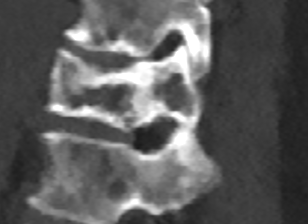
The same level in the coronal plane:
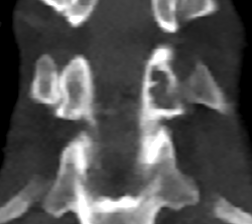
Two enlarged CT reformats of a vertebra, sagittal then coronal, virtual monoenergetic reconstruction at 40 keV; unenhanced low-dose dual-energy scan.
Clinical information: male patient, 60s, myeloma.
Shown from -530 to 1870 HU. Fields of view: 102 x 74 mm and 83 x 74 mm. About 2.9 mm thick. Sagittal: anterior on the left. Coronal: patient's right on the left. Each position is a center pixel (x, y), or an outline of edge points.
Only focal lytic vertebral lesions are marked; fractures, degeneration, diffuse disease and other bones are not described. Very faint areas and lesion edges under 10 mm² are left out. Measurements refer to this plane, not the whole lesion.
Thoracic spine.
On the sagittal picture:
| Label | Size on this cut | Position |
|---|---|---|
| osteolytic lesion | 21 mm | outline (119, 86) (125, 86) (128, 89) (120, 99) (121, 104) (129, 105) (126, 110) (104, 108) (91, 105) (86, 101) (72, 108) (68, 100) (69, 95) (81, 95) (89, 89) (114, 89) |
| osteolytic lesion | 10 mm | outline (175, 75) (180, 78) (183, 97) (176, 106) (172, 106) (163, 93) (157, 92) (157, 87) (161, 87) |
| osteolytic lesion | 6 mm | center (118, 187) |
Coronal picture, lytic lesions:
| Finding | Size | Location |
|---|---|---|
| osteolytic lesion | 12 mm | outline (152, 73) (165, 75) (167, 82) (165, 92) (171, 99) (170, 106) (158, 104) (152, 95) (152, 88) (158, 83) (152, 78) |
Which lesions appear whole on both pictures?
The lesion at center (170, 90) (sagittal) is the one at center (161, 89) (coronal): 9 mm front to back, 6 mm side to side, 11 mm tall.